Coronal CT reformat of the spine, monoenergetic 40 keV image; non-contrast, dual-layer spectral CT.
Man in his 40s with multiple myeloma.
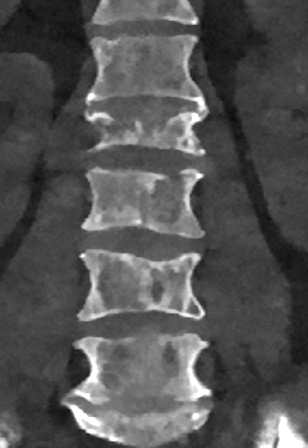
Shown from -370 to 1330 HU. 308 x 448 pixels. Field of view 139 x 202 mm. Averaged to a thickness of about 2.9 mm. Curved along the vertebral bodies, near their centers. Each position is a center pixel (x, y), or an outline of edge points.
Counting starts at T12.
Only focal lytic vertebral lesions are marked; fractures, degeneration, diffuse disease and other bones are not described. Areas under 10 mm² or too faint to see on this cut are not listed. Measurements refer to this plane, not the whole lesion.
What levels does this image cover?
Levels shown: T12 to L5.
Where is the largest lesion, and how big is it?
23 x 14 mm focal lytic lesion, outline (170, 173) (182, 175) (182, 194) (175, 198) (177, 201) (180, 201) (178, 204) (180, 212) (177, 214) (178, 218) (175, 221) (163, 222) (162, 220) (170, 216) (170, 212) (164, 209) (173, 209) (175, 202) (173, 200) (160, 199) (159, 206) (151, 206) (157, 202) (156, 199) (151, 198) (151, 194) (155, 191) (156, 181) (165, 181) (168, 187) (172, 186) (168, 176).
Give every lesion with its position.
- 7 x 3 mm focal lytic lesion, at center (170, 7).
- 9 x 7 mm focal lytic lesion, at center (116, 81).
- 9 x 5 mm focal lytic lesion, at center (174, 82).
- 17 x 8 mm focal lytic lesion, outline (117, 117) (129, 118) (132, 127) (119, 130) (112, 134) (98, 126) (96, 123) (97, 121) (101, 121) (104, 126) (110, 125).
- 23 x 14 mm focal lytic lesion, outline (170, 173) (182, 175) (182, 194) (175, 198) (177, 201) (180, 201) (178, 204) (180, 212) (177, 214) (178, 218) (175, 221) (163, 222) (162, 220) (170, 216) (170, 212) (164, 209) (173, 209) (175, 202) (173, 200) (160, 199) (159, 206) (151, 206) (157, 202) (156, 199) (151, 198) (151, 194) (155, 191) (156, 181) (165, 181) (168, 187) (172, 186) (168, 176).
- 8 x 5 mm focal lytic lesion, at center (157, 290).
- 11 x 6 mm focal lytic lesion, at center (174, 274).
- 6 x 4 mm focal lytic lesion, at center (192, 307).
- 8 x 7 mm focal lytic lesion, at center (121, 353).
- 11 x 7 mm focal lytic lesion, at center (169, 353).